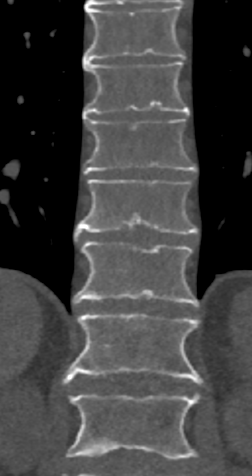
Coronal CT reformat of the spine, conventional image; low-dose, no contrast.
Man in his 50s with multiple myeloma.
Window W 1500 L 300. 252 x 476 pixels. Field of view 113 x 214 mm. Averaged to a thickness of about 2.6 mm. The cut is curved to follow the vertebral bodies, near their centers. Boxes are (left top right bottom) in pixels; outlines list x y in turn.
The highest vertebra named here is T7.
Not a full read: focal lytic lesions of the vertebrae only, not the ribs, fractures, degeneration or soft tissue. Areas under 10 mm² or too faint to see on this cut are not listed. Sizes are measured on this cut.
Levels shown: T7 to L2.
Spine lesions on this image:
7 x 5 mm osteolytic lesion, at (161 415 173 427).
Total: one osteolytic lesion.